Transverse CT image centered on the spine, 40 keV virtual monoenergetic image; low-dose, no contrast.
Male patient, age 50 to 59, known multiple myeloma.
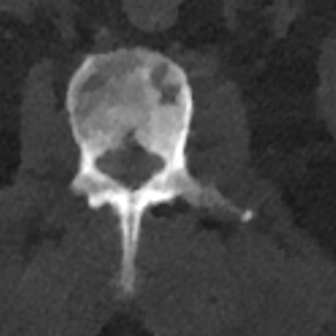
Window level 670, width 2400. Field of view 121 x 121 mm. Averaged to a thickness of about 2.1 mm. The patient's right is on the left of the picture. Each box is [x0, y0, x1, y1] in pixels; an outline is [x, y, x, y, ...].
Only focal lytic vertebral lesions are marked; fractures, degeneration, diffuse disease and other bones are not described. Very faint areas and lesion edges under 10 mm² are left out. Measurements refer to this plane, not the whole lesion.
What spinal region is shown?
Lumbar spine.
Vertebra: [67, 49, 250, 289].
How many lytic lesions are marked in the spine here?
Two focal lytic lesions.
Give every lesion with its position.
Focal lytic lesion, 10 x 5 mm, at [82, 73, 106, 91].
Focal lytic lesion, 14 x 8 mm, outline [163, 65, 166, 66, 166, 72, 161, 82, 166, 87, 177, 88, 173, 102, 160, 102, 162, 91, 151, 82, 151, 74, 154, 69].